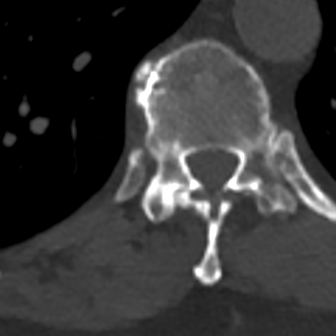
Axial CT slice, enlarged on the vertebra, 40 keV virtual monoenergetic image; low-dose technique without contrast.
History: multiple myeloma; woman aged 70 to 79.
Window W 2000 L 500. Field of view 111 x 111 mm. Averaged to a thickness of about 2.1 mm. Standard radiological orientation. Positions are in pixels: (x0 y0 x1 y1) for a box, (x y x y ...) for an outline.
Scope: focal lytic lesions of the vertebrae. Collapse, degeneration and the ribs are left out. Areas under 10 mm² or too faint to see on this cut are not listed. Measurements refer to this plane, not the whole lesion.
Thoracic spine.
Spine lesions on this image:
11 by 5 mm osteolytic lesion, outline (256 153 262 154 260 165 268 171 271 177 269 183 265 183 252 170 252 157).
In all, one osteolytic lesion on this image.